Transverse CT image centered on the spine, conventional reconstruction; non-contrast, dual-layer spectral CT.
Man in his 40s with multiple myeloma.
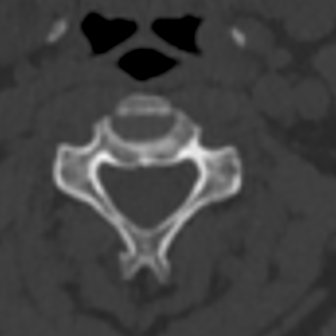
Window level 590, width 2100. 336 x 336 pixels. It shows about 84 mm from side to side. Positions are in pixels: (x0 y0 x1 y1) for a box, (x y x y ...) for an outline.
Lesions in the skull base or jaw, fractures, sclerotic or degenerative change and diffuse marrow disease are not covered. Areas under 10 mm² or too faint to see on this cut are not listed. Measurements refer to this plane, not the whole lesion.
Region: cervical spine.
Vertebra: (53 116 244 281).
Lesions:
No lytic lesion was outlined on this cut.